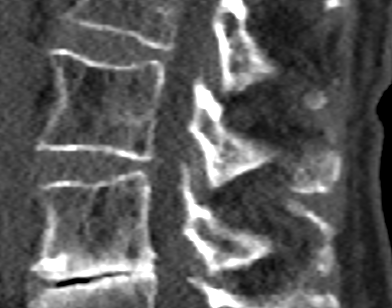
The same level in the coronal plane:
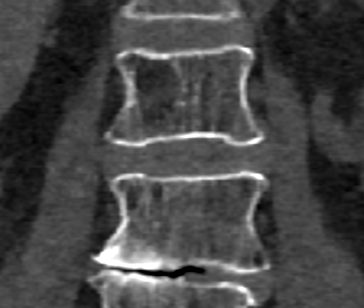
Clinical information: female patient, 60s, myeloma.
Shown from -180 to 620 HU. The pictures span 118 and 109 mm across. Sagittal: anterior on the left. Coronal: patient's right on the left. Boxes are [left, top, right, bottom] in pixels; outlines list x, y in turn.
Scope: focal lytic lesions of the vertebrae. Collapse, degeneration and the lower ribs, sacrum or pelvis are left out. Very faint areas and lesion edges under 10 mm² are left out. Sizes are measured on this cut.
Two enlarged CT reformats of a vertebra, sagittal then coronal, conventional reconstruction; low-dose, no contrast.
Region: lumbar spine.
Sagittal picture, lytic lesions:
Partly shown lytic lesion, at [120, 0, 143, 17].
22 x 12 mm lytic lesion, at [65, 61, 106, 132]; attenuation near -30 HU.
5 x 4 mm lytic lesion, at [126, 78, 140, 95].
13 x 5 mm lytic lesion, in 2 parts (size of the first), outline [100, 187, 108, 189, 104, 197, 104, 220, 100, 223, 102, 227, 98, 228, 96, 224, 100, 217, 89, 213] and [119, 193, 137, 216].
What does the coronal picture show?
22 x 13 mm lytic lesion, at [130, 56, 177, 125]; attenuation near -30 HU.
7 x 3 mm lytic lesion, in 2 parts (size of the first), [201, 84, 210, 106] and [215, 120, 230, 130].
10 x 7 mm lytic lesion, in 2 parts (size of the first), [120, 180, 142, 212] and [152, 182, 162, 206]; attenuation near 0 HU.
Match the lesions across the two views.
Sagittal [65, 61, 106, 132] matches coronal [130, 56, 177, 125]; AP 12 mm, transverse 14 mm, craniocaudal 21 mm.